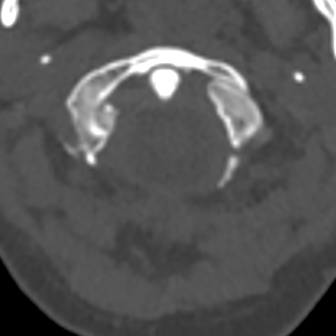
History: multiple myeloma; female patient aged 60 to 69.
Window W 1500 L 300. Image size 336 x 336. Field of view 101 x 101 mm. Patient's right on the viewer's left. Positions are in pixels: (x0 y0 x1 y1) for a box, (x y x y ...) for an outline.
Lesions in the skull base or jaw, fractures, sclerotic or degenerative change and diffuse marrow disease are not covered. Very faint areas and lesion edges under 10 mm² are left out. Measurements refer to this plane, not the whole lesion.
Transverse CT image centered on the spine, conventional reconstruction; low-dose technique without contrast.
Levels in the slice: C1 and C2.
C1 lies at (66 47 246 163).
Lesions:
No lytic lesion is recorded on this cut.